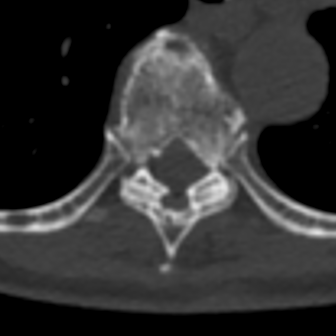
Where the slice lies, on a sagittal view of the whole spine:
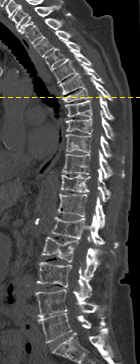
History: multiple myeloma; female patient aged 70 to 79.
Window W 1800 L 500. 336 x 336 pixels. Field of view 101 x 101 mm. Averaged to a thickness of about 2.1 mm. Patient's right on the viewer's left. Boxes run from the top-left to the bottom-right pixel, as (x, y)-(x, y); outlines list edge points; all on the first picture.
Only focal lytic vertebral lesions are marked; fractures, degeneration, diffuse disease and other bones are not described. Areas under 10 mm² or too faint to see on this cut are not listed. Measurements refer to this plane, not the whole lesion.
First image: transverse CT image centered on the spine, conventional image; non-contrast, dual-layer spectral CT.
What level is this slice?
The slice cuts parts of T6 and T7.
T6 lies at (120, 33)-(243, 256).
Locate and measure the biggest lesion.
No lytic lesion is recorded on this cut.